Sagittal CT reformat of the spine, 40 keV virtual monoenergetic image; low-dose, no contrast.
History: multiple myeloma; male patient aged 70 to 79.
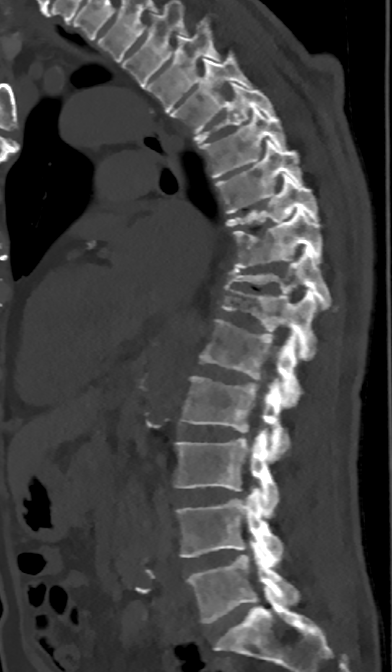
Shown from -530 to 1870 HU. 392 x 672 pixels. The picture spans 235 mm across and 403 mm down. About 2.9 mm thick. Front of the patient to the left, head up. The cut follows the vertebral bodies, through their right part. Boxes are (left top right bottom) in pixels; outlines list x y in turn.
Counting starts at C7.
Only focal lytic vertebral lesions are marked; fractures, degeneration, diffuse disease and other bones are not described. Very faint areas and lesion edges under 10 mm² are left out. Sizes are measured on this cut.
Levels shown: C7 to L5.
Recorded lesions:
Lytic lesion, 10 x 5 mm, seen as 2 separate areas, of which the first was measured, (185 108 197 121) and (196 95 203 100). Lytic lesion, 8 x 5 mm, at (229 193 236 205). Lytic lesion, 9 x 5 mm, at (248 170 262 177). 5 x 4 mm lytic lesion, at (216 337 222 345).
Summary: four lytic lesions.